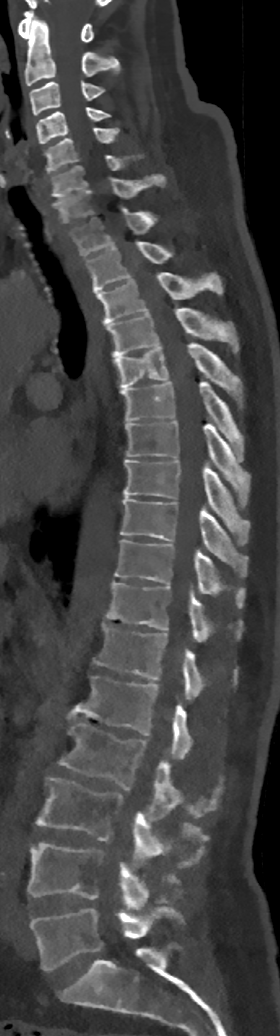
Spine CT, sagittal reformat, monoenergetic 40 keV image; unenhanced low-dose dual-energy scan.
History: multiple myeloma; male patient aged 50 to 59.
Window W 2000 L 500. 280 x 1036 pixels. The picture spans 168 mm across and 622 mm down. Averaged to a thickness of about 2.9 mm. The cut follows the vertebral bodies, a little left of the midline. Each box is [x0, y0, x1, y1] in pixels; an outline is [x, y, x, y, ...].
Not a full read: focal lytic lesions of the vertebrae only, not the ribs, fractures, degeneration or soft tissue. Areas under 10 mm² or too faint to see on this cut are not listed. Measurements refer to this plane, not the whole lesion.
Vertebrae in view: C1 to L5.
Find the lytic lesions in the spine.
5 x 3 mm focal osteolytic lesion, at [31, 60, 36, 67].
8 x 6 mm focal osteolytic lesion, at [143, 440, 155, 449].
7 x 5 mm focal osteolytic lesion, at [167, 505, 174, 514].